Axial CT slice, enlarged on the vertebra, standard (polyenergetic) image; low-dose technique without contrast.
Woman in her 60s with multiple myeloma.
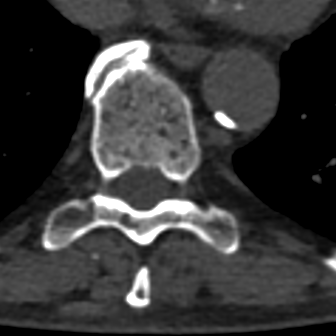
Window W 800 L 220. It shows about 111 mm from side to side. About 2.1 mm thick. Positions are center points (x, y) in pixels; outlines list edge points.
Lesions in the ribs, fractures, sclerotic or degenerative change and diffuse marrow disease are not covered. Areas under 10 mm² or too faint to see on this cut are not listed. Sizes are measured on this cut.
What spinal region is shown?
The slice lies in the thoracic spine.
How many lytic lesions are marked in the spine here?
One lytic lesion.
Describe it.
0.6 x 0.4 cm lytic lesion, at center (170, 115).